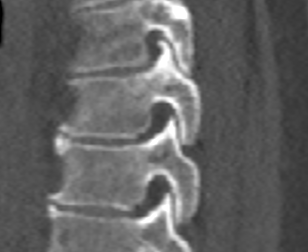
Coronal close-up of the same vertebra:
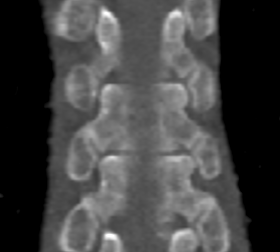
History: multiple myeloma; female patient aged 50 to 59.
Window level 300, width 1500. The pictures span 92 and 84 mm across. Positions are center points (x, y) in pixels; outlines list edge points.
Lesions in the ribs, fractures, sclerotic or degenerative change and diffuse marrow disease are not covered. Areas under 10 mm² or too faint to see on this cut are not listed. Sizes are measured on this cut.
Sagittal and coronal CT close-ups of one vertebra, conventional image; non-contrast, dual-layer spectral CT.
Region: thoracic spine.
The pictures are centered on T7. Also in view: T6, T8 and T9.
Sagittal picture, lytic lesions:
- 5 by 3 mm focal lytic lesion, at center (139, 120).
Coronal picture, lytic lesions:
6 by 4 mm focal lytic lesion, at center (181, 130).
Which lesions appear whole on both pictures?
Sagittal center (139, 120) matches coronal center (181, 130); AP 5 mm, transverse 5 mm, craniocaudal 4 mm.